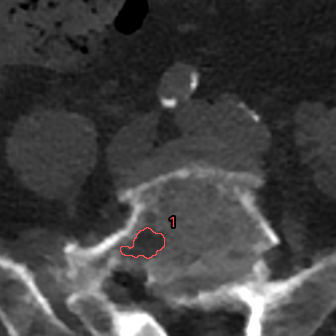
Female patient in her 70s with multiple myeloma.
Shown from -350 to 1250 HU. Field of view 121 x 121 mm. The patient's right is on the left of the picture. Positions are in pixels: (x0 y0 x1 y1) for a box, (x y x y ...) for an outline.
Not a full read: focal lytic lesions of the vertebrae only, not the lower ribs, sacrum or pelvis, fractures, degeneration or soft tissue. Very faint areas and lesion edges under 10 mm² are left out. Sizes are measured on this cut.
Axial CT slice, enlarged on the vertebra, virtual monoenergetic reconstruction at 40 keV; unenhanced low-dose dual-energy scan.
Region: lumbar spine.
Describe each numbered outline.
1. Focal osteolytic lesion, 16 x 10 mm, at (121 228 163 257).